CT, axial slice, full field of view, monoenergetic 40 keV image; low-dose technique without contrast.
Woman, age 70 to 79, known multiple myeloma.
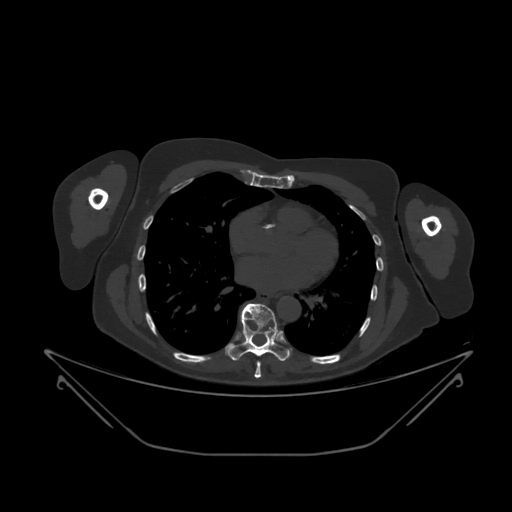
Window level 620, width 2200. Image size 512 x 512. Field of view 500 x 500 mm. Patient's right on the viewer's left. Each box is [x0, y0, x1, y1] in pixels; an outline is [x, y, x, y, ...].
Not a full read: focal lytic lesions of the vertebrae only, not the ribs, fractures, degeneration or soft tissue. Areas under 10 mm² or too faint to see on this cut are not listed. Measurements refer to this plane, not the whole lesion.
Region: thoracic spine.
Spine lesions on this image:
Osteolytic lesion, 14 x 8 mm, seen as 2 separate areas, of which the first was measured, [245, 320, 257, 330] and [245, 312, 251, 317]. 15 x 8 mm osteolytic lesion, at [261, 320, 274, 331]. Osteolytic lesion, 5 x 3 mm, at [263, 307, 266, 310]. 7 x 3 mm osteolytic lesion, at [269, 332, 273, 337].
Summary: four osteolytic lesions.